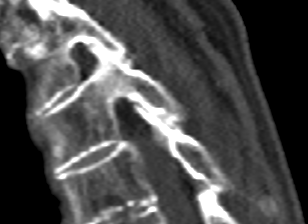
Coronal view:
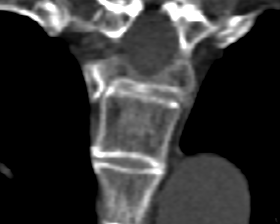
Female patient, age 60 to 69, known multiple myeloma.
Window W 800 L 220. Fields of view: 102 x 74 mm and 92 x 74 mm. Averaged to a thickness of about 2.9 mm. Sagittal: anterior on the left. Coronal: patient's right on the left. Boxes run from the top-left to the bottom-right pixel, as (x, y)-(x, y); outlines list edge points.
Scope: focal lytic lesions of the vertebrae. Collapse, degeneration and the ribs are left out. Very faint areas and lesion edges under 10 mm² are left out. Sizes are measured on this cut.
Spine CT, one level in sagittal and coronal reformats, conventional reconstruction; low-dose, no contrast.
Region: thoracic spine.
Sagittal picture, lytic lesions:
15 mm focal osteolytic lesion, outline (73, 106) (79, 108) (89, 126) (100, 134) (99, 141) (95, 141) (89, 135) (85, 145) (79, 150) (75, 150) (69, 144) (70, 138) (63, 133) (71, 128) (63, 112). 12 mm focal osteolytic lesion, seen as 2 separate areas, of which the first was measured, outline (110, 193) (120, 195) (124, 202) (102, 207) (96, 214) (93, 214) (90, 200) and outline (114, 163) (129, 166) (138, 189) (129, 191).
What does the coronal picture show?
Focal osteolytic lesion, 16 mm, at (103, 101)-(125, 147). Focal osteolytic lesion, 7 mm, at (139, 134)-(155, 153).
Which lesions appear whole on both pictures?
The lesion at (63, 106)-(100, 150) (sagittal) is the one at (103, 101)-(125, 147) (coronal): 12 mm front to back, 7 mm side to side, 15 mm tall.